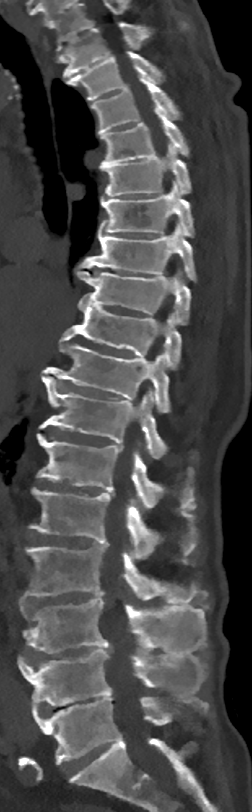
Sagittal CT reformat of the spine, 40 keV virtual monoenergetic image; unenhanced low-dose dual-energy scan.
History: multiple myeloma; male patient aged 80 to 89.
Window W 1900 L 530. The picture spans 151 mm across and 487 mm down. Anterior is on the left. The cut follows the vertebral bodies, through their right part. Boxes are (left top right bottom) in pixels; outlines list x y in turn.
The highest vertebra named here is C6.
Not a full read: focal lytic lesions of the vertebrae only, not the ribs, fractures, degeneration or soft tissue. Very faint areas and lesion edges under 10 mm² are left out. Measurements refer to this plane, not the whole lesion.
The image shows C6 to L5.
Recorded lesions:
[{"label": "lytic lesion", "size": "8 x 4 mm", "location": "(121 148 134 155)"},
{"label": "lytic lesion", "size": "14 x 7 mm", "location": "in 2 parts (size of the first), (125 205 147 219) and (140 214 150 225)"}]